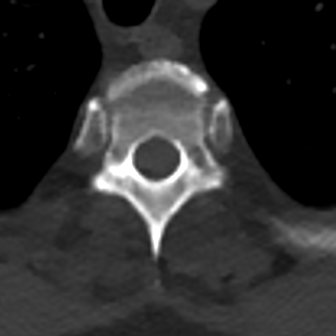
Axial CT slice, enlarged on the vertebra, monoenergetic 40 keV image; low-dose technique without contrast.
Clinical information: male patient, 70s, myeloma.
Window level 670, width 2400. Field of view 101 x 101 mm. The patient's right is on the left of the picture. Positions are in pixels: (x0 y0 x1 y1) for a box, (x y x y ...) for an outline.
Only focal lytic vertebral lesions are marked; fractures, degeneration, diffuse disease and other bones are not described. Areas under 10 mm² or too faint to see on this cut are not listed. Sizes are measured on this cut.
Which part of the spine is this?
The slice lies in the thoracic spine.
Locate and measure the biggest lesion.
No lytic lesion was outlined on this cut.